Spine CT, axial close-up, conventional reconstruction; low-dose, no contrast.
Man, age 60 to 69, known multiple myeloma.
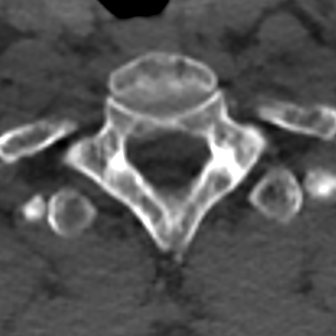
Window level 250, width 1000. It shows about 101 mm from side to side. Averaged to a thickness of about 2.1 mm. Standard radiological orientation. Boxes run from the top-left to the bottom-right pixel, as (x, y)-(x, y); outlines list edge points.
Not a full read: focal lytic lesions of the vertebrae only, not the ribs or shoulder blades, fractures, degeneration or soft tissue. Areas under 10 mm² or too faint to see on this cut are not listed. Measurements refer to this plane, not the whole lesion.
Cervical and thoracic spine.
Levels in the slice: C7, T1 and T2.
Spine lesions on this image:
No lytic lesion was outlined on this cut.